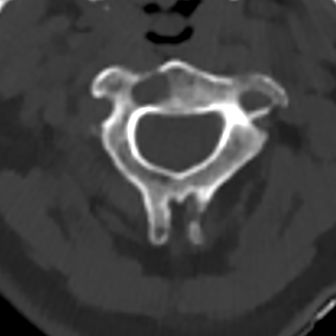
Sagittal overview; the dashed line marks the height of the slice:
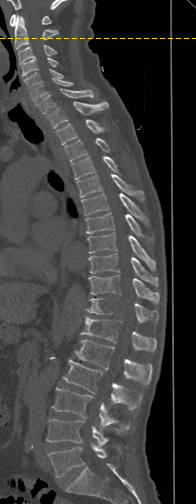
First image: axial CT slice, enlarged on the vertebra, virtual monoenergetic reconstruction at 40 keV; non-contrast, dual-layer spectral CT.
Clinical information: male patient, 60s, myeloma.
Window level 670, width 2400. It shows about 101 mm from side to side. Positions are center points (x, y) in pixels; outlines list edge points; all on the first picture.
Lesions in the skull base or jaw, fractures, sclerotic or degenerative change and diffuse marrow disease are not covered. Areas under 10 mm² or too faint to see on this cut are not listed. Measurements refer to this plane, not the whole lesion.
This is C2.
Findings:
Osteolytic lesion, 12 x 8 mm, at center (151, 89).
In all, one osteolytic lesion on this image.